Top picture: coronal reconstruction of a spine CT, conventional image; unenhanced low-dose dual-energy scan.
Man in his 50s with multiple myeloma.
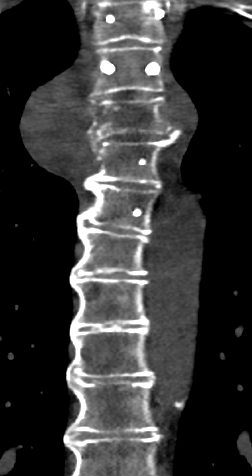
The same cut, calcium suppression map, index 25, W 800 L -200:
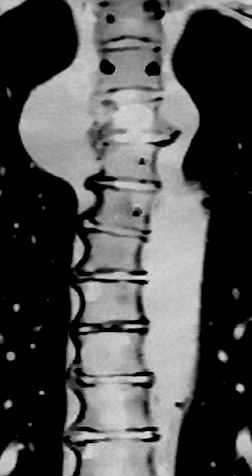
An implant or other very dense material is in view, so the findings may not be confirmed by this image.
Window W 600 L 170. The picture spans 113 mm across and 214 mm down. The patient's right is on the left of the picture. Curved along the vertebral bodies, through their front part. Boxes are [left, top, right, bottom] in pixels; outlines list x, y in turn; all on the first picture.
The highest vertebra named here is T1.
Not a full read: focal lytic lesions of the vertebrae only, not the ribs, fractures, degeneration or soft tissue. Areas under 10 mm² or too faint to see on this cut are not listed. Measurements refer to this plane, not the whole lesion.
The image shows T1 to T10.
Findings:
16 by 10 mm focal lytic lesion, seen as 2 separate areas, of which the first was measured, [87, 300, 121, 321] and [85, 283, 102, 300]. Focal lytic lesion, 23 by 18 mm, outline [100, 334, 127, 336, 129, 343, 121, 347, 120, 351, 123, 352, 125, 359, 129, 360, 130, 364, 127, 364, 125, 360, 121, 366, 113, 367, 110, 373, 97, 374, 93, 372, 82, 357, 81, 349, 91, 336]. 21 by 14 mm focal lytic lesion, at [97, 385, 129, 427]. 5 by 3 mm focal lytic lesion, at [117, 448, 127, 456].
Summary: four focal lytic lesions. The largest measures 23 by 18 mm.